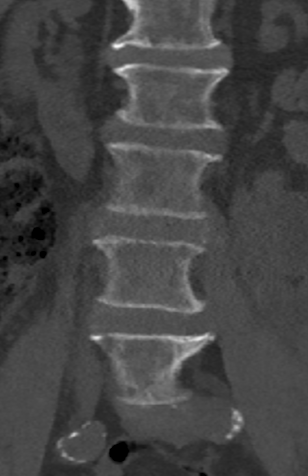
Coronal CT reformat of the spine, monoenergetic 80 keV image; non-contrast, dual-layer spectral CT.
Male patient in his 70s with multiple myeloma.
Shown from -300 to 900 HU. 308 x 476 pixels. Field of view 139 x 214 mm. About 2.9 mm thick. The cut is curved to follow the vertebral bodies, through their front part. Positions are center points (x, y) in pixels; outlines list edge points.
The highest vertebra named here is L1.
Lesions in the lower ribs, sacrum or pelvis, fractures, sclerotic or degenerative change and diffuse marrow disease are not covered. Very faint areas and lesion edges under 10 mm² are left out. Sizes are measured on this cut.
The image shows L1 to L5.
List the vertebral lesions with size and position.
| Finding | Size | Location |
|---|---|---|
| focal osteolytic lesion | 18 x 13 mm | seen as 2 separate areas, of which the first was measured, center (184, 25) and center (194, 6) |